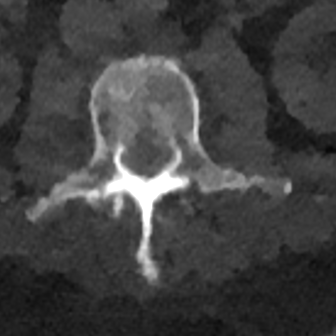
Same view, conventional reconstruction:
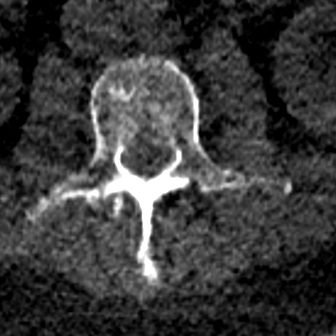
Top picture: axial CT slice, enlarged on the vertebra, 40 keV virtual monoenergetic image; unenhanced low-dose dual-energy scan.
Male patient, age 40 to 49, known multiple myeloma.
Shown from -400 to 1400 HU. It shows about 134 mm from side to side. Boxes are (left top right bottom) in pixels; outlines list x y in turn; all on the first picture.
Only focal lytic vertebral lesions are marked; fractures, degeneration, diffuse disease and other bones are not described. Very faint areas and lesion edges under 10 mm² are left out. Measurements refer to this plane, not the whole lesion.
Lumbar spine.
The vertebra's cross-section is at (31 58 288 248).
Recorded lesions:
[{"label": "focal lytic lesion", "size": "10 by 5 mm", "location": "(99 110 110 135)"},
{"label": "focal lytic lesion", "size": "24 by 16 mm", "location": "in 2 parts (size of the first), outline (152 75 159 75 163 78 178 76 188 94 188 105 193 116 192 118 177 120 179 113 183 110 181 101 172 99 162 105 157 101 145 100 145 96 150 92 147 87 147 80) and (175 132 185 145)"}]